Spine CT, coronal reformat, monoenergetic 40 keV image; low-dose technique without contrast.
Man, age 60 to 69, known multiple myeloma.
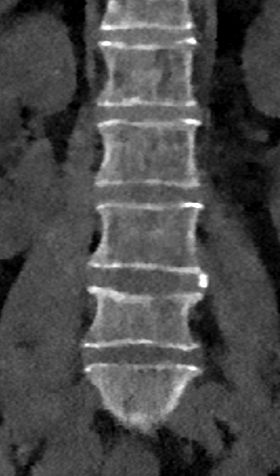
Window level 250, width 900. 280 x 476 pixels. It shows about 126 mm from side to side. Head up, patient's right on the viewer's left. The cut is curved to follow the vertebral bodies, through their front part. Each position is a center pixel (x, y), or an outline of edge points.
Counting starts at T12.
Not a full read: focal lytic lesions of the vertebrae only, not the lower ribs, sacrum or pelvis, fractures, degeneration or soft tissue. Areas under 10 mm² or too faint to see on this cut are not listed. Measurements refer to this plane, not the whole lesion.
Levels shown: T12 to L5.
Spine lesions on this image:
Lytic lesion, 7 mm, at center (118, 79). Lytic lesion, 17 mm, in 2 parts (size of the first), outline (157, 50) (165, 50) (167, 54) (165, 57) (170, 61) (170, 77) (163, 86) (159, 86) (158, 84) (162, 79) (162, 73) (165, 67) (161, 61) (156, 60) (155, 55) and center (177, 58). Lytic lesion, 6 mm, at center (180, 135).
Summary: three lytic lesions. The largest measures 17 mm.